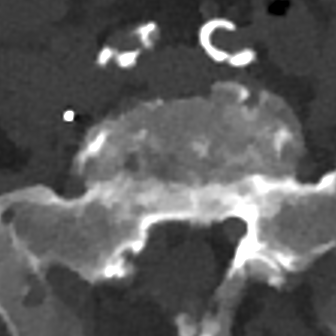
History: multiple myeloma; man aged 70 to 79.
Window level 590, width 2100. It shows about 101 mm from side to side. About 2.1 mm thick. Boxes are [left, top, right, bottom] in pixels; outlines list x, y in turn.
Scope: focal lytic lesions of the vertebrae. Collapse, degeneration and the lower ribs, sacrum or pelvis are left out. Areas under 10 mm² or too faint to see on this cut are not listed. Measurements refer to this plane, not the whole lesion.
Transverse CT image centered on the spine, 40 keV virtual monoenergetic image; non-contrast, dual-layer spectral CT.
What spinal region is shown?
The slice lies in the lumbar spine.
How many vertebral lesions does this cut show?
No lytic lesion is recorded on this cut.